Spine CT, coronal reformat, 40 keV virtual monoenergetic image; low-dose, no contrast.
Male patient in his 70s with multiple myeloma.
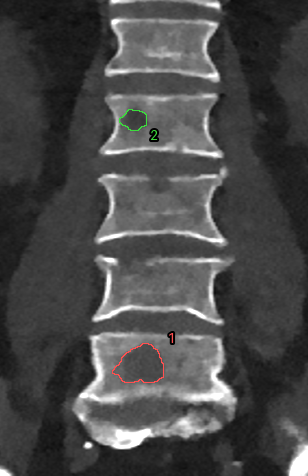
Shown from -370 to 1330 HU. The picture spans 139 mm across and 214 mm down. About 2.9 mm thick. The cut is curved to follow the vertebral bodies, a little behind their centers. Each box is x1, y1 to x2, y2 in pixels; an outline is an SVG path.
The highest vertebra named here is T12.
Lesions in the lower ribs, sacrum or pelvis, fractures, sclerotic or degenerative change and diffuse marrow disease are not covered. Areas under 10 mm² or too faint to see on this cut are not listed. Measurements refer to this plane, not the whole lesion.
Vertebrae in view: T12 to L5.
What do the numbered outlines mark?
1. Focal osteolytic lesion, 23 x 17 mm, outline M143 344L150 345L156 350L162 364V376L153 381H144L141 378L133 381L123 380L118 373L113 371L127 353Z.
2. Focal osteolytic lesion, 12 x 9 mm, at x1=120 y1=110 x2=145 y2=129.